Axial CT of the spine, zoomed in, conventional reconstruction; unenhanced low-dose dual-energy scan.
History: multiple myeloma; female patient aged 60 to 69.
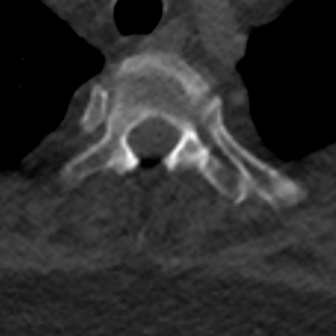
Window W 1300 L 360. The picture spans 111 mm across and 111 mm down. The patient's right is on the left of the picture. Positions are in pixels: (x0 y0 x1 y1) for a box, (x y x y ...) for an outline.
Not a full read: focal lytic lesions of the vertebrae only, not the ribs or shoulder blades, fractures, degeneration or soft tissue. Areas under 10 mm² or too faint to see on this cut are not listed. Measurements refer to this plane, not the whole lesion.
Region: thoracic spine.
Vertebra: (61 100 246 202).
Lesions:
No focal lytic lesion is marked on this image.